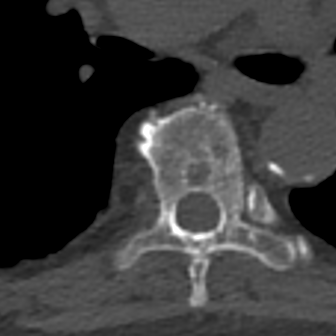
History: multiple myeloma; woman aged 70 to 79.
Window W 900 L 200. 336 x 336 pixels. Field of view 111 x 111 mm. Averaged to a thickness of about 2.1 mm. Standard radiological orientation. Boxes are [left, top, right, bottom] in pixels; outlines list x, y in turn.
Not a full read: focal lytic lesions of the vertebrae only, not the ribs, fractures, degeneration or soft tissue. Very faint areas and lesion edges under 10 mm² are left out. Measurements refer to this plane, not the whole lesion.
Axial CT slice, enlarged on the vertebra, monoenergetic 80 keV image; low-dose technique without contrast.
Thoracic spine.
Recorded lesions:
Focal osteolytic lesion, 8 x 7 mm, at [188, 163, 209, 184]. 5 x 4 mm focal osteolytic lesion, at [212, 145, 227, 157].
Total: two focal osteolytic lesions. Largest: 8 x 7 mm.